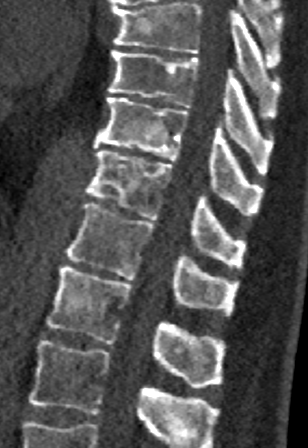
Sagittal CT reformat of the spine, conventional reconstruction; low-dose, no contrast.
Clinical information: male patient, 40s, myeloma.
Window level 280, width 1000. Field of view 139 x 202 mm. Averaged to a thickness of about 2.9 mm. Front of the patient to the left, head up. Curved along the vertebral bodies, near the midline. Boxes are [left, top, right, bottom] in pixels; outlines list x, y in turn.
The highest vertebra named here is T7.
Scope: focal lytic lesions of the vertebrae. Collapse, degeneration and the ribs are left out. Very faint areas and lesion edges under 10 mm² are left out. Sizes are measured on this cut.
Vertebrae in view: T7 to L3.
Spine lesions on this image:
Osteolytic lesion, 0.8 x 0.4 cm, at [101, 185, 117, 194]. 0.7 x 0.4 cm osteolytic lesion, at [105, 170, 120, 178]. Osteolytic lesion, 1.0 x 0.7 cm, at [105, 298, 121, 315].
In all, three osteolytic lesions on this image. Largest: 1.0 x 0.7 cm.